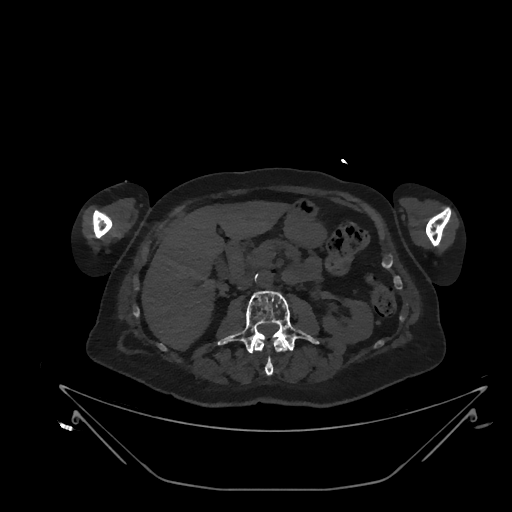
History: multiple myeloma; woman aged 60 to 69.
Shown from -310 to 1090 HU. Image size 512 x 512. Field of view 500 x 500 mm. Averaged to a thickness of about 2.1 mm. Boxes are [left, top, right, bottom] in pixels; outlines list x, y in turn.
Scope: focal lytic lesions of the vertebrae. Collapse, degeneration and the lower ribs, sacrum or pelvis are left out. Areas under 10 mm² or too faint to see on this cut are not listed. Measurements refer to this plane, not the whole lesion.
CT, axial slice, full field of view, monoenergetic 40 keV image; non-contrast, dual-layer spectral CT.
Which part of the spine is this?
The slice lies in the lumbar spine.
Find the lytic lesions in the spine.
26 x 13 mm focal osteolytic lesion, in 5 parts (size of the first), [272, 295, 285, 319], [250, 305, 263, 324], [261, 294, 271, 300], [245, 328, 252, 336] and [253, 298, 257, 302].